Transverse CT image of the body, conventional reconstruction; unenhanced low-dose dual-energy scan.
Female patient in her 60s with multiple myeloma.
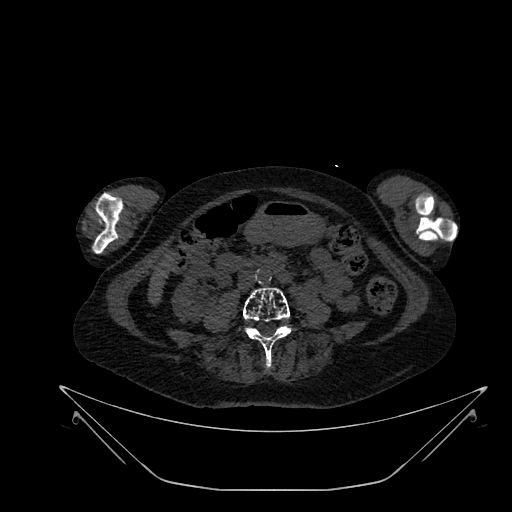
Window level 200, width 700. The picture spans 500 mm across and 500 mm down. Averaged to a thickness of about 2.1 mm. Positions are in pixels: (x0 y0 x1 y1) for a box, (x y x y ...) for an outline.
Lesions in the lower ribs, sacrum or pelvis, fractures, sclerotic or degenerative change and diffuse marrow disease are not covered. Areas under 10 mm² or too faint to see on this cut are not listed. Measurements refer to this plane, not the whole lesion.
The slice lies in the lumbar spine.
Vertebra: (243 288 290 366).
Lesions:
Focal lytic lesion, 22 by 10 mm, in 5 parts (size of the first), (246 292 260 311), (259 302 275 318), (273 291 284 309), (265 294 268 301) and (283 307 286 312).
Total: one focal lytic lesion.